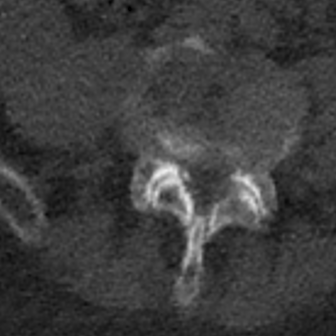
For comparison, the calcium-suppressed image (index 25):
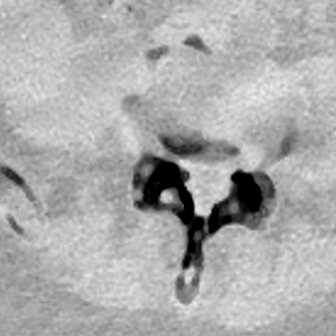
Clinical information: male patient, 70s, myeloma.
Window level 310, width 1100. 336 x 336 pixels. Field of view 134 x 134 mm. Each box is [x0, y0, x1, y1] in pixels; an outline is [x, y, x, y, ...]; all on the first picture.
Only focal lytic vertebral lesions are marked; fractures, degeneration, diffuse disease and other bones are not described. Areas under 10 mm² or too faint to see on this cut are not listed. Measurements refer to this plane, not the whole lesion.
Top picture: transverse CT image centered on the spine, monoenergetic 80 keV image; unenhanced low-dose dual-energy scan.
The slice lies in the lumbar spine.
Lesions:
No lytic lesion was outlined on this cut.